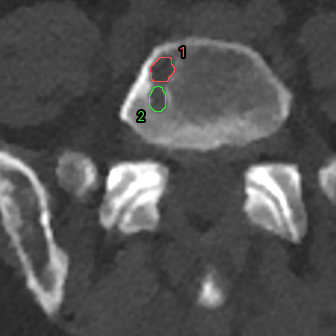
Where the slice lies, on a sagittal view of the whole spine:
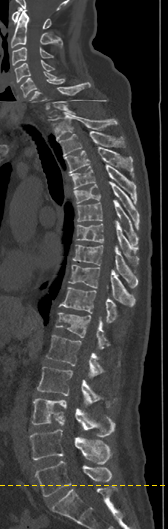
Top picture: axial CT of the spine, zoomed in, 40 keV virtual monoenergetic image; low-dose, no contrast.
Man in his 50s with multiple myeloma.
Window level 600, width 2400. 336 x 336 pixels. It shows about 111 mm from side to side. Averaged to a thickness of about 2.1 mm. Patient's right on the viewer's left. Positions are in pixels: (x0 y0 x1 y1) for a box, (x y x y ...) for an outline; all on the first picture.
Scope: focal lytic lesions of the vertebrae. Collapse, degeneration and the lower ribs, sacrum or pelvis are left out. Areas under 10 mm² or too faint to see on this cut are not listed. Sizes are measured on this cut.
This is L5.
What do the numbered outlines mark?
1. Focal lytic lesion, 9 x 7 mm, at (151 58 173 80).
2. Focal lytic lesion, 8 x 5 mm, at (150 87 164 110).